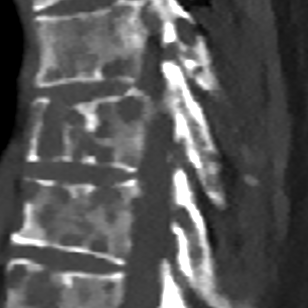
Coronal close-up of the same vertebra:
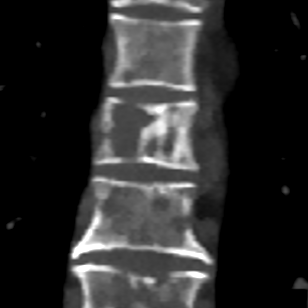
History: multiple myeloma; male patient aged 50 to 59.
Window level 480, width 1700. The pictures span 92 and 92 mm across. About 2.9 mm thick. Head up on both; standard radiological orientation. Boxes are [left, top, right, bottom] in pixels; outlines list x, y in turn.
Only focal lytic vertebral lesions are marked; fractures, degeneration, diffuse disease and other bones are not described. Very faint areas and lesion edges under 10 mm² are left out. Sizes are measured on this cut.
Sagittal and coronal CT close-ups of one vertebra, monoenergetic 40 keV image; non-contrast, dual-layer spectral CT.
The pictures show the thoracic spine.
Centered on T8. Neighbors in view: T6, T7, T9 and T10.
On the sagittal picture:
Osteolytic lesion, 1.3 x 0.6 cm, outline [74, 44, 83, 44, 87, 47, 82, 54, 84, 57, 75, 61, 73, 77, 68, 77, 64, 73, 57, 77, 54, 75, 56, 71, 69, 63, 65, 51]. 1.0 x 0.6 cm osteolytic lesion, at [102, 59, 133, 79]. 0.7 x 0.4 cm osteolytic lesion, at [180, 20, 193, 42]. Osteolytic lesion, 2.5 x 1.7 cm, at [37, 102, 113, 161]. 0.8 x 0.7 cm osteolytic lesion, at [118, 96, 140, 123]. Osteolytic lesion, 1.6 x 0.8 cm, seen as 5 separate areas, of which the first was measured, outline [96, 190, 116, 190, 121, 198, 115, 203, 100, 203, 93, 209, 84, 210, 85, 219, 92, 225, 91, 231, 86, 233, 77, 223, 81, 218, 76, 209, 86, 204, 89, 193], [40, 204, 56, 233], [91, 236, 107, 251], [52, 186, 68, 203] and [59, 234, 84, 243]. Osteolytic lesion, 0.6 x 0.4 cm, at [176, 209, 188, 225]. 0.5 x 0.4 cm osteolytic lesion, at [10, 266, 25, 281]. Partly visible osteolytic lesion, at [25, 272, 60, 307].
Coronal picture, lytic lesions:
0.8 x 0.5 cm osteolytic lesion, at [141, 53, 165, 72]. Osteolytic lesion, 1.7 x 1.2 cm, seen as 3 separate areas, of which the first was measured, [111, 103, 152, 156], [163, 128, 175, 152] and [147, 139, 156, 153]. Osteolytic lesion, 1.2 x 0.9 cm, seen as 3 separate areas, of which the first was measured, [102, 187, 137, 216], [170, 215, 185, 232] and [154, 198, 169, 210]. Partly visible osteolytic lesion, outline [117, 275, 126, 276, 128, 283, 135, 289, 143, 283, 151, 286, 150, 290, 161, 301, 168, 301, 173, 295, 172, 289, 176, 288, 185, 307, 144, 307, 137, 302, 133, 307, 112, 307, 110, 302, 99, 307, 92, 293, 109, 289, 112, 278].
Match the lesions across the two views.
Sagittal [54, 44, 87, 77] matches coronal [141, 53, 165, 72]; AP 10 mm, transverse 7 mm, craniocaudal 10 mm.